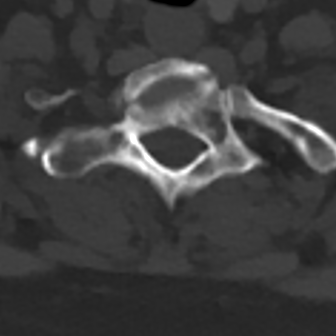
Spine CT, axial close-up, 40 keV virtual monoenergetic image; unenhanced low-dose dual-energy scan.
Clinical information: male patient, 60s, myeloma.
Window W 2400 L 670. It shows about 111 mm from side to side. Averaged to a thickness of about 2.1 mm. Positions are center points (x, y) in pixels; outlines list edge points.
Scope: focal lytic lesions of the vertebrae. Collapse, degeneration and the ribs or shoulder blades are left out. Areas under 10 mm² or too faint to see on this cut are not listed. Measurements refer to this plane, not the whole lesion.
Region: cervical and thoracic spine.
Spine lesions on this image:
Focal lytic lesion, 10 mm, at center (215, 126).
Total: one focal lytic lesion.